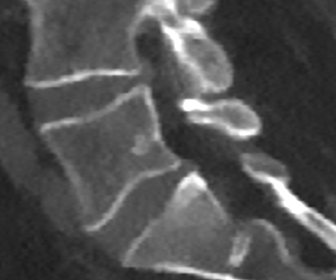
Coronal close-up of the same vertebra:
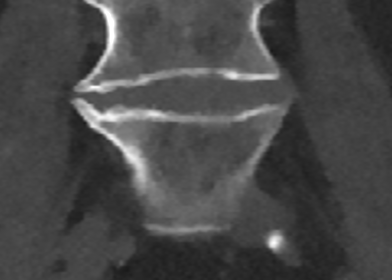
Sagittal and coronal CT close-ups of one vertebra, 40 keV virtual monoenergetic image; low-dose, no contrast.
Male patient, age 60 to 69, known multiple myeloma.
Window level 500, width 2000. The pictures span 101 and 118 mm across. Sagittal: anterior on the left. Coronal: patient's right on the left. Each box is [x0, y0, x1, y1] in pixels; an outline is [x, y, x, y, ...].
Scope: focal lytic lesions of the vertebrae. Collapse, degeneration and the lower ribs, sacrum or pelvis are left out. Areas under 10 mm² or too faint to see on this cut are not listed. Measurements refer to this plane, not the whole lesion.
Lumbar spine.
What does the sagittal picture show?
No lytic lesion was outlined on this cut.
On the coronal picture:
No focal lytic lesion is marked on this image.